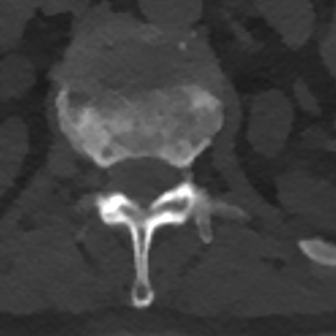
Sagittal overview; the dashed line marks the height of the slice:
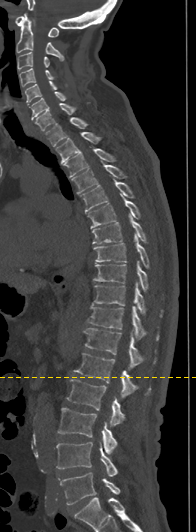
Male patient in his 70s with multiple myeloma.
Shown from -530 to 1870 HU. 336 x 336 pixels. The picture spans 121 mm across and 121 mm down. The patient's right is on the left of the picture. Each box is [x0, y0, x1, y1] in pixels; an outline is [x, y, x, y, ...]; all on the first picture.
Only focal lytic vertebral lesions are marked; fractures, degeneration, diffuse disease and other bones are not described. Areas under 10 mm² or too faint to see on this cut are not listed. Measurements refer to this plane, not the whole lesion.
Top picture: axial CT slice, enlarged on the vertebra, 40 keV virtual monoenergetic image; low-dose technique without contrast.
Level: L1.
Vertebra: [56, 89, 241, 305].
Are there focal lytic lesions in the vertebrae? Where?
| Finding | Size | Location |
|---|---|---|
| focal lytic lesion | 4 mm | [137, 287, 144, 297] |